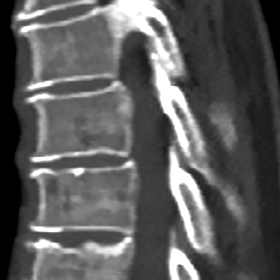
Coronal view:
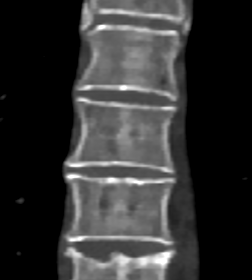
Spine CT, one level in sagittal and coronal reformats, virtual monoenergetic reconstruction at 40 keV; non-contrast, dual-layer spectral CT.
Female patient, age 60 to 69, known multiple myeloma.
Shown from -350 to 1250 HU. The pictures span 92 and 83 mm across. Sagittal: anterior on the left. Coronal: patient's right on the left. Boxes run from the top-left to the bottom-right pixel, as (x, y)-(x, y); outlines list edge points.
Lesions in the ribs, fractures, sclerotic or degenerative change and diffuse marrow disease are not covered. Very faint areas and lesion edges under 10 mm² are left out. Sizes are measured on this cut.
Region: thoracic spine.
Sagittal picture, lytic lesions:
Focal lytic lesion, 10 by 5 mm, at (75, 117)-(92, 145). 6 by 4 mm focal lytic lesion, at (45, 178)-(56, 194).
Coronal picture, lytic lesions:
Focal lytic lesion, 10 by 5 mm, at (99, 125)-(115, 151). Focal lytic lesion, 6 by 3 mm, at (99, 194)-(108, 212).
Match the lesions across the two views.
Sagittal (75, 117)-(92, 145) matches coronal (99, 125)-(115, 151); AP 6 mm, transverse 5 mm, craniocaudal 9 mm.